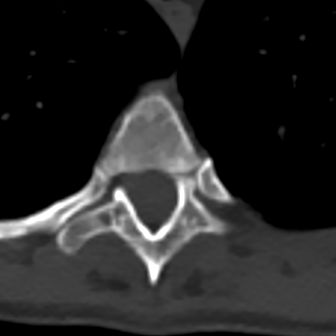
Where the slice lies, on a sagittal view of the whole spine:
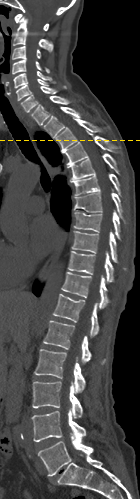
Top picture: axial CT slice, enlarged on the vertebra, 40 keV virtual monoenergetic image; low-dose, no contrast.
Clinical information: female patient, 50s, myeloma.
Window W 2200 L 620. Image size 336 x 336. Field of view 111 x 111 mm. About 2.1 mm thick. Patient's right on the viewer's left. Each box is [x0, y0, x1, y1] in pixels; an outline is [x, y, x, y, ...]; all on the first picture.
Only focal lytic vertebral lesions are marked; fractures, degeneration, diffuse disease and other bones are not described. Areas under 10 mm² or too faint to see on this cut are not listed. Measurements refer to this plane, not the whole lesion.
The slice cuts parts of T3 and T4.
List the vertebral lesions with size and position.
No lytic lesion was outlined on this cut.